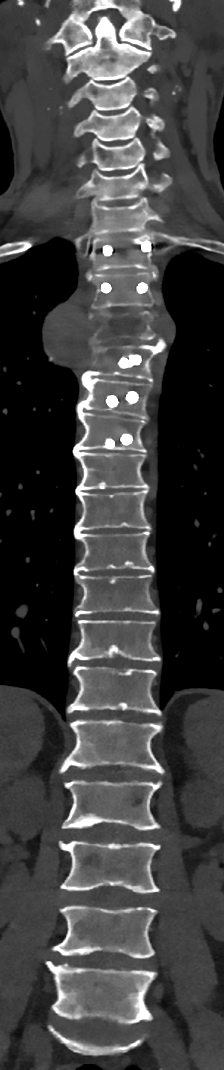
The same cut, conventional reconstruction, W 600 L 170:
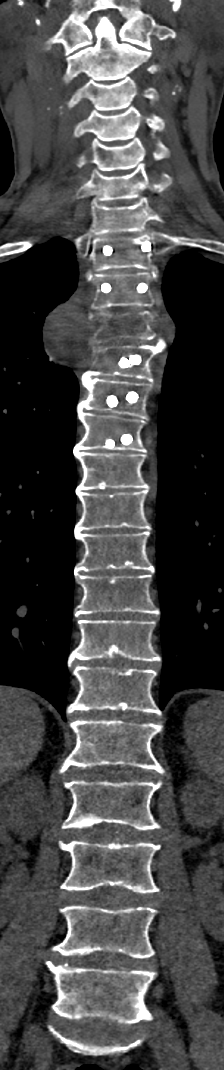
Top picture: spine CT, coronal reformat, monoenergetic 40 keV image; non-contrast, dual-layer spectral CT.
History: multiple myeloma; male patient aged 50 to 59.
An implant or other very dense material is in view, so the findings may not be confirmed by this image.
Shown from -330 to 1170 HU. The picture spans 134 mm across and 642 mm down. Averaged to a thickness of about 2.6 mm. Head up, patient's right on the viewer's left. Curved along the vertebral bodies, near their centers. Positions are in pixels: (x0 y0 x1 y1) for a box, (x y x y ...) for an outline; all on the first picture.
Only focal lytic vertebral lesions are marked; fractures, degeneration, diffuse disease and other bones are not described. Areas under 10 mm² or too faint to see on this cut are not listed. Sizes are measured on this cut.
Levels shown: C1 to L5.
Vertebrae:
C1: (47 11 176 54); C2: (63 17 159 82); C3: (68 77 158 109); C4: (74 107 164 141); C5: (77 129 168 170); C6: (76 163 171 200); C7: (90 198 160 233); T1: (90 236 151 270); T2: (93 272 153 307); T3: (97 313 153 339); T4: (85 345 155 378); T5: (78 379 152 417); T6: (75 411 144 451); T7: (75 453 146 489); T8: (75 491 149 531); T9: (76 532 153 570); T10: (75 575 158 614); T11: (69 621 159 660); T12: (68 667 160 713); L1: (60 721 163 772); L2: (62 781 161 829); L3: (59 841 159 892); L4: (53 906 156 956); L5: (46 962 155 1022)
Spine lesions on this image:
12 by 7 mm focal lytic lesion, at (96 148 111 159). Focal lytic lesion, 7 by 5 mm, at (133 797 142 806). Focal lytic lesion, 12 by 6 mm, at (81 854 99 865).
In all, three focal lytic lesions on this image.